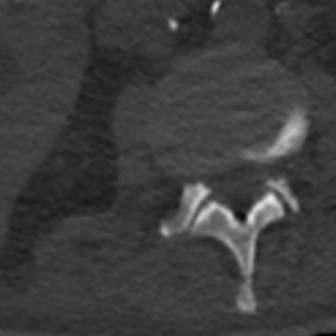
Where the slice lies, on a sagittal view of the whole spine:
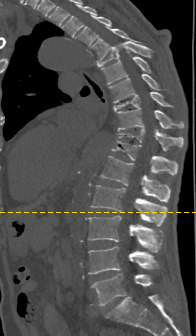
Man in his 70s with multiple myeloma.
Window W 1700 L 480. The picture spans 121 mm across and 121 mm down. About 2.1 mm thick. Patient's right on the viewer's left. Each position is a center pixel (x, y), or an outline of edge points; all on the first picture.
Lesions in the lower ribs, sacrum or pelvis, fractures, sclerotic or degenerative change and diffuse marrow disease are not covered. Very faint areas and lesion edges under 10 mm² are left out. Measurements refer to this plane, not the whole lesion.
First image: axial CT slice, enlarged on the vertebra, conventional reconstruction; unenhanced low-dose dual-energy scan.
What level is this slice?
Levels in the slice: L2 and L3.
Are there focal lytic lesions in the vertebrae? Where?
No lytic lesion is recorded on this cut.